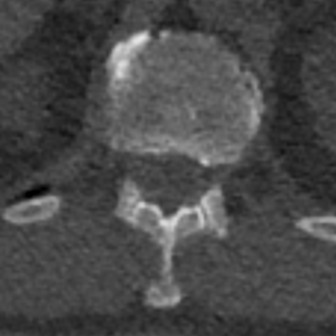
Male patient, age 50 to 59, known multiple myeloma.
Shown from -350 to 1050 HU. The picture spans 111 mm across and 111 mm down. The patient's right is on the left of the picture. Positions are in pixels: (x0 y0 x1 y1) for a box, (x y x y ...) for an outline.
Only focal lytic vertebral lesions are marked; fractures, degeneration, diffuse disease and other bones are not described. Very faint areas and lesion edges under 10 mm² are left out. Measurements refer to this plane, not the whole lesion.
Transverse CT image centered on the spine, standard (polyenergetic) image; non-contrast, dual-layer spectral CT.
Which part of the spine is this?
Thoracic and lumbar spine.
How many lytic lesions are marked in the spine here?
No lytic lesion was outlined on this cut.